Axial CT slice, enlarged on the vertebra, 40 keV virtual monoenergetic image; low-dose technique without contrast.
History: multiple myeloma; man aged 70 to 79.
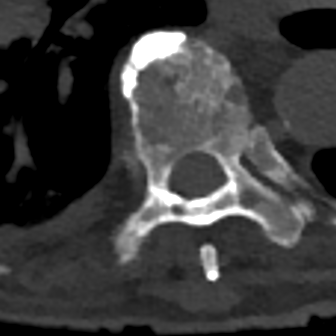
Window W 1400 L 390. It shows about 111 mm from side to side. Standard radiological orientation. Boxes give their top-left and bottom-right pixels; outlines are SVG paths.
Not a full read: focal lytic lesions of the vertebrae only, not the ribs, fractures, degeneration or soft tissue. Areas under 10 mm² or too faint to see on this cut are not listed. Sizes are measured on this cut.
Region: thoracic spine.
The slice cuts parts of T7 and T8.
Lesions:
- Focal lytic lesion, 0.6 x 0.5 cm, seen as 2 separate areas, of which the first was measured, x1=224 y1=86 x2=238 y2=102 and x1=162 y1=75 x2=176 y2=84.